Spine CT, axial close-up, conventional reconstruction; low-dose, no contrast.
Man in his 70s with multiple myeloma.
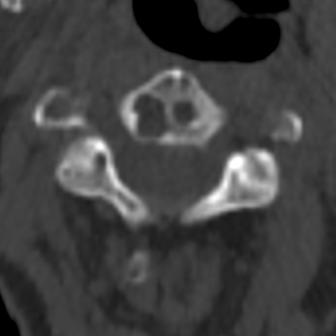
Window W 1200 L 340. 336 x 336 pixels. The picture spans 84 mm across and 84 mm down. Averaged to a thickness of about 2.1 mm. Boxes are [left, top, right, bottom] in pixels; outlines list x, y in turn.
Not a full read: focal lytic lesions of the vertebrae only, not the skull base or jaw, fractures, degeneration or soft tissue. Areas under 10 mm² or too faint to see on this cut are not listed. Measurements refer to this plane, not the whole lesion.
The slice cuts parts of C2 and C3.
Vertebra: [32, 71, 301, 281].
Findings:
11 mm osteolytic lesion, seen as 2 separate areas, of which the first was measured, [134, 94, 168, 136] and [173, 102, 195, 124].
Summary: one osteolytic lesion.